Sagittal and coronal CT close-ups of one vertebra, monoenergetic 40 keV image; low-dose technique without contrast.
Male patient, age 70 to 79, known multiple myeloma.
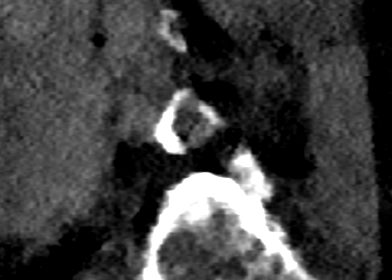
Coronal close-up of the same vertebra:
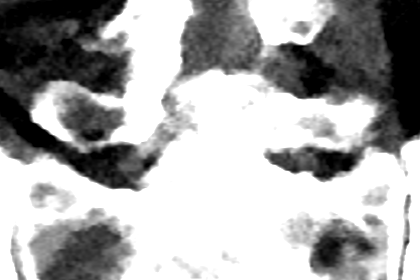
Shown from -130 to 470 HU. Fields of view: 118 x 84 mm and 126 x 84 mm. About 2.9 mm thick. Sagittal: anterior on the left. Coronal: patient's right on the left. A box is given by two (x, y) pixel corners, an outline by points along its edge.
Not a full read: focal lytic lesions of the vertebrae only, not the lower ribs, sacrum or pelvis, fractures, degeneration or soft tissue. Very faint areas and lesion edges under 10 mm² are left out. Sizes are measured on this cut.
The pictures show the lumbar spine.
Centered on L5. Also in view: L4.
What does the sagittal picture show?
- Focal osteolytic lesion, 10 by 7 mm, at (173, 108)-(201, 139).
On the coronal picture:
Focal osteolytic lesion, 13 by 9 mm, at (64, 106)-(103, 138).
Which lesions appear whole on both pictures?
Sagittal (173, 108)-(201, 139) matches coronal (64, 106)-(103, 138); AP 8 mm, transverse 12 mm, craniocaudal 10 mm.